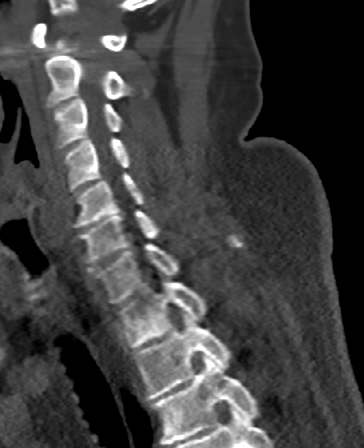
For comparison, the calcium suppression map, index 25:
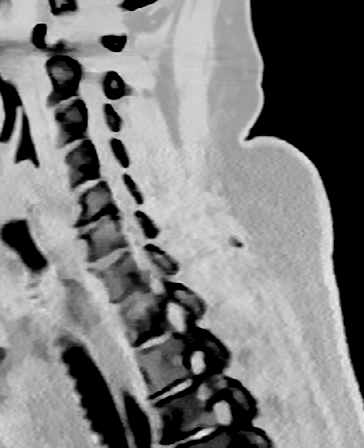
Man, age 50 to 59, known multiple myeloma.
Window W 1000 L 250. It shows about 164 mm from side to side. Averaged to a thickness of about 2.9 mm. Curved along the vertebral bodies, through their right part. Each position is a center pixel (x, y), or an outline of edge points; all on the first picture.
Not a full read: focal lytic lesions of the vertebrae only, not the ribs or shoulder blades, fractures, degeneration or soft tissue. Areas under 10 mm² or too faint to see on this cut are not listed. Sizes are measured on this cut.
First image: sagittal CT reformat of the spine, conventional image; low-dose technique without contrast.
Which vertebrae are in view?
Levels shown: C1 to T4.
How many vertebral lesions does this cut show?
Five lytic lesions.
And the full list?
0.9 x 0.6 cm lytic lesion, at center (108, 230).
0.6 x 0.2 cm lytic lesion, at center (130, 332).
1.2 x 0.9 cm lytic lesion, at center (139, 304).
0.7 x 0.4 cm lytic lesion, at center (175, 358).
0.8 x 0.5 cm lytic lesion, at center (203, 391).